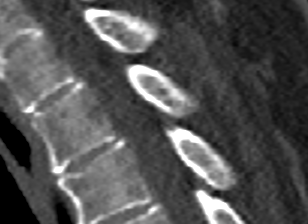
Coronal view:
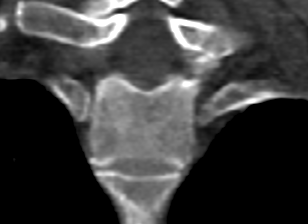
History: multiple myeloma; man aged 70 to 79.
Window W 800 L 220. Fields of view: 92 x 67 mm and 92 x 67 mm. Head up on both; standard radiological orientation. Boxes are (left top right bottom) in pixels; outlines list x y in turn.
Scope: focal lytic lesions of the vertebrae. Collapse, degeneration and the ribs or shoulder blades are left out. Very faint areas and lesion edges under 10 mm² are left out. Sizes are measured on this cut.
Two enlarged CT reformats of a vertebra, sagittal then coronal, standard (polyenergetic) image; low-dose, no contrast.
Cervical and thoracic spine.
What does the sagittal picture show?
No lytic lesion is recorded on this cut.
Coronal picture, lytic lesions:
No lytic lesion was outlined on this cut.